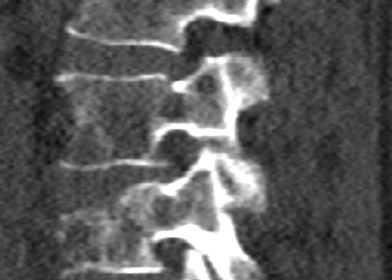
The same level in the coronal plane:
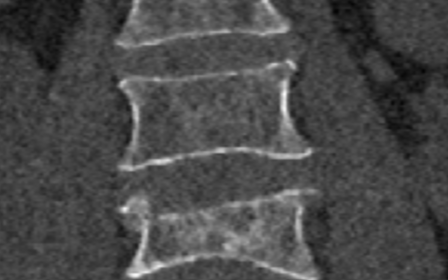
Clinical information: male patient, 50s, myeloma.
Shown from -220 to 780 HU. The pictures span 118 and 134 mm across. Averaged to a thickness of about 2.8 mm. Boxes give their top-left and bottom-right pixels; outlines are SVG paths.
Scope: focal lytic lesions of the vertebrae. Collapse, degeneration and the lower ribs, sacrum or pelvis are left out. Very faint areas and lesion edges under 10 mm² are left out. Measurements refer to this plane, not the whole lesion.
Two enlarged CT reformats of a vertebra, sagittal then coronal, conventional reconstruction; non-contrast, dual-layer spectral CT.
The pictures show the lumbar spine.
The pictures are centered on L3. Neighbors in view: L2, L4 and L5.
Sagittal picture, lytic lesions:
| Finding | Size | Location |
|---|---|---|
| lytic lesion | partly visible | x1=113 y1=0 x2=138 y2=8 |
| lytic lesion | 27 mm | outline M110 93L118 94L123 101L137 99L147 111L148 150L135 158L76 164L78 148L75 143L82 133L103 118L100 106L103 96Z |
| lytic lesion | 15 mm | x1=106 y1=213 x2=139 y2=260 |
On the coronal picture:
| Finding | Size | Location |
|---|---|---|
| lytic lesion | partly visible | x1=234 y1=0 x2=256 y2=27 |
| lytic lesion | 25 mm | x1=136 y1=83 x2=196 y2=163 |
| lytic lesion | 16 mm | x1=258 y1=93 x2=279 y2=142 |
| lytic lesion | 11 mm | x1=148 y1=225 x2=175 y2=258 |
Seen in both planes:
The lesion at x1=75 y1=93 x2=148 y2=164 (sagittal) is the one at x1=136 y1=83 x2=196 y2=163 (coronal): 22 mm front to back, 18 mm side to side, 24 mm tall.
Sagittal x1=106 y1=213 x2=139 y2=260 matches coronal x1=148 y1=225 x2=175 y2=258; AP 10 mm, transverse 8 mm, craniocaudal 14 mm.